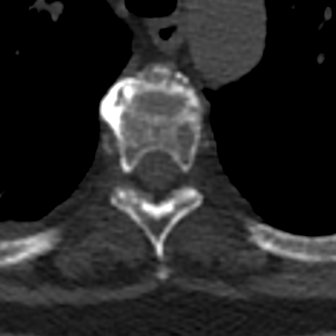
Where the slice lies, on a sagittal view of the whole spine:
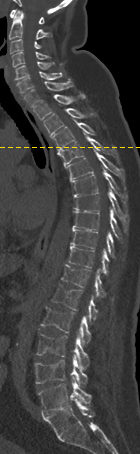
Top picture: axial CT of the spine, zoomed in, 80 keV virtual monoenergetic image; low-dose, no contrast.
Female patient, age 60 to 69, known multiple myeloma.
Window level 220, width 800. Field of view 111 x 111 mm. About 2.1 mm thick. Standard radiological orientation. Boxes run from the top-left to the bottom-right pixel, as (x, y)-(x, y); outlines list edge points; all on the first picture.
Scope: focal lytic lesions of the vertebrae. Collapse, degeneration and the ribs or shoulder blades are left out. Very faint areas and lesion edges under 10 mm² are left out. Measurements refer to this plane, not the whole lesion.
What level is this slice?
The slice cuts parts of T3 and T4.
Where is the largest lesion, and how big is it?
- 8 x 4 mm lytic lesion, at (178, 125)-(191, 150).